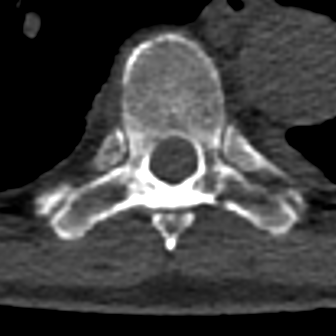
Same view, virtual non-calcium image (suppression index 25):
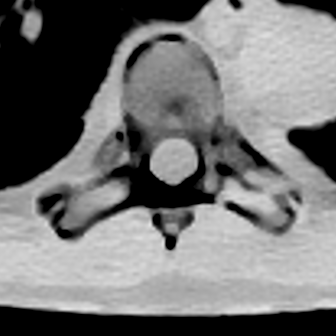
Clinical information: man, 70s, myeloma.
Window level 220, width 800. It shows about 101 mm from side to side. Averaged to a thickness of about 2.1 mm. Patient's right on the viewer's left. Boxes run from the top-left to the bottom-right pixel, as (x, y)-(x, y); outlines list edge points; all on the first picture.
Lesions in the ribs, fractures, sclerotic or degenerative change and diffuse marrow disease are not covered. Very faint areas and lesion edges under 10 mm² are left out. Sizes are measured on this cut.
First image: transverse CT image centered on the spine, standard (polyenergetic) image; low-dose, no contrast.
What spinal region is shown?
The slice lies in the thoracic spine.
The vertebra's cross-section is at (51, 35)-(295, 239).
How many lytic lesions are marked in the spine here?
No lytic lesion is recorded on this cut.